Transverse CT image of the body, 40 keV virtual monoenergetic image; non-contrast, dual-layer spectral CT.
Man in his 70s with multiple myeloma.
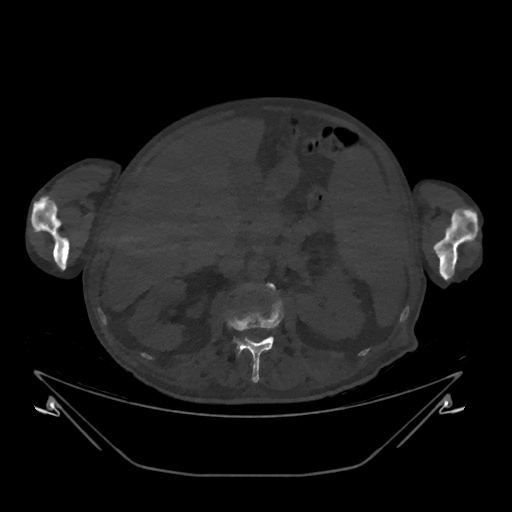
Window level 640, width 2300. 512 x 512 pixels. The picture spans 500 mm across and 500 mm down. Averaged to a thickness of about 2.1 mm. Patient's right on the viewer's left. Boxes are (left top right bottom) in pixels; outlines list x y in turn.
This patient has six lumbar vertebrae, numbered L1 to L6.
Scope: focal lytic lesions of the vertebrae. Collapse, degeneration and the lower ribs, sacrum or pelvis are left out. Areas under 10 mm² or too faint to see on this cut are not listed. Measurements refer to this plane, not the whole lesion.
Lumbar spine.
The vertebra's cross-section is at (228 306 283 381).
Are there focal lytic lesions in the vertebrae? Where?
No lytic lesion was outlined on this cut.